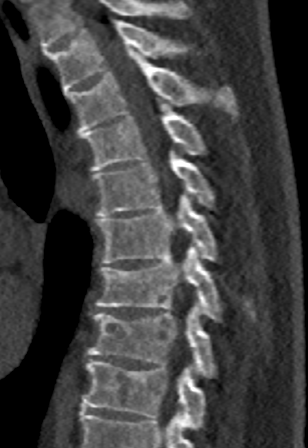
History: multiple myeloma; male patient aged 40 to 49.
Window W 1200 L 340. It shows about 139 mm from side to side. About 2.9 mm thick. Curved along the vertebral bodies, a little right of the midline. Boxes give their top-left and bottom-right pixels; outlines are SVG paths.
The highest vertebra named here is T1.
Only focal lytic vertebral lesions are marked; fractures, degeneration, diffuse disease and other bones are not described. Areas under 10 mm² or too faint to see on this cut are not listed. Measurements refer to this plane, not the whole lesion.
Sagittal CT reformat of the spine, conventional reconstruction; low-dose, no contrast.
Vertebrae in view: T1 to T10.
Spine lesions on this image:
- 5 x 4 mm lytic lesion, at x1=106 y1=148 x2=114 y2=157.
- 4 x 3 mm lytic lesion, at x1=112 y1=228 x2=118 y2=237.
- 4 x 3 mm lytic lesion, at x1=158 y1=331 x2=165 y2=339.
- 6 x 4 mm lytic lesion, at x1=97 y1=371 x2=107 y2=383.
- 15 x 6 mm lytic lesion, at x1=117 y1=372 x2=130 y2=404.